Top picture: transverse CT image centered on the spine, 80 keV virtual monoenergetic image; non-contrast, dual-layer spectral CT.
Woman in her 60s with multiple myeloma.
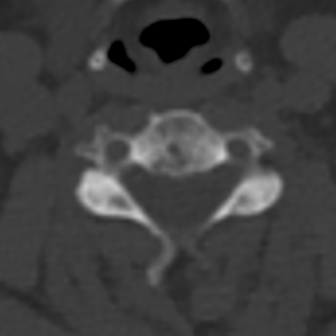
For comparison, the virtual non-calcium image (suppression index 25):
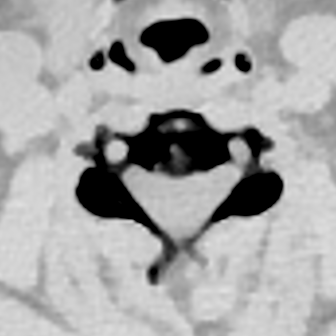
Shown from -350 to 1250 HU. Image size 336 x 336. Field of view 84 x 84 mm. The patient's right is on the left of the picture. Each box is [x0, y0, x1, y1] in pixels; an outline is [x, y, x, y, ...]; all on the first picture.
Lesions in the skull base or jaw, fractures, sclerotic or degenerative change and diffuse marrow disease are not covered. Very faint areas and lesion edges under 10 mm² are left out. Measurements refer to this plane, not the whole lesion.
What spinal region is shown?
The slice lies in the cervical spine.
Vertebra: [76, 109, 282, 284].
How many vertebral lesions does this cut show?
No lytic lesion is recorded on this cut.